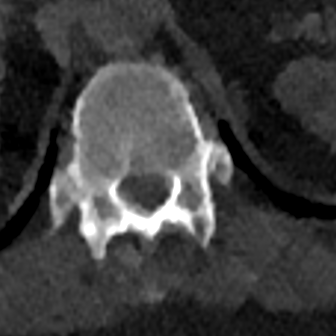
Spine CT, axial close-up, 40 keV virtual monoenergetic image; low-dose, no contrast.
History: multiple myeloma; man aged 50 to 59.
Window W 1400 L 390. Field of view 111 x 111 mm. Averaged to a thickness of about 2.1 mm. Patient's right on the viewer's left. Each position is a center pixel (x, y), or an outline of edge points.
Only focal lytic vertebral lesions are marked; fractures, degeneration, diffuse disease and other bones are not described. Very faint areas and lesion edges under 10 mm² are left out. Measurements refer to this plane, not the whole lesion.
Thoracic spine.
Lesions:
[{"label": "osteolytic lesion", "size": "8 x 5 mm", "location": "center (102, 207)"},
{"label": "osteolytic lesion", "size": "10 x 6 mm", "location": "in 2 parts (size of the first), outline (185, 182) (196, 191) (200, 199) (193, 210) (184, 199) (177, 197) (183, 191) and center (199, 226)"}]